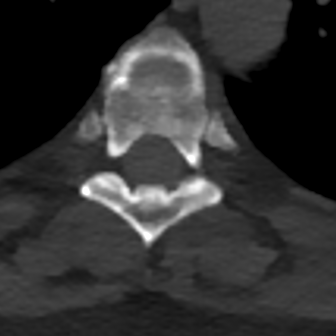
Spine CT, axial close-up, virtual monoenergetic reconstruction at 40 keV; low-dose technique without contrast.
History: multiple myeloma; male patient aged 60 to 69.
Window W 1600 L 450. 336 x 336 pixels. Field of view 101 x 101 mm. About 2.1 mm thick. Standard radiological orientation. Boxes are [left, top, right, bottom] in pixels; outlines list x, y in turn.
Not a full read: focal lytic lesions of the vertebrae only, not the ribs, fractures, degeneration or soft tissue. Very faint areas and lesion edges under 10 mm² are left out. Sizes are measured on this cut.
Region: thoracic spine.
The vertebra's cross-section is at [82, 71, 220, 243].
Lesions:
No focal lytic lesion is marked on this image.